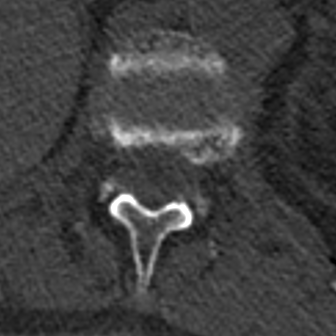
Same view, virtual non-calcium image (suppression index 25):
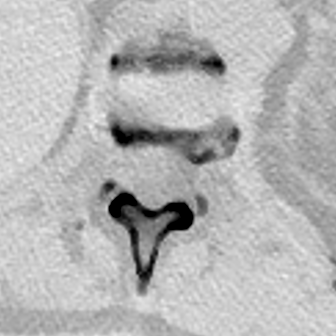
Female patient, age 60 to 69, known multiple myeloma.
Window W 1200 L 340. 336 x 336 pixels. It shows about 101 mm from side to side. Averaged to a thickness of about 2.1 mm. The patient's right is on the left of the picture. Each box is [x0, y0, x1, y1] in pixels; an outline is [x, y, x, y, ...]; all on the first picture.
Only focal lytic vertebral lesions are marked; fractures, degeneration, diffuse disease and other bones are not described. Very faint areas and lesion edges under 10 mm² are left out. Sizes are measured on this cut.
Top picture: spine CT, axial close-up, standard (polyenergetic) image; low-dose, no contrast.
Thoracic and lumbar spine.
The slice cuts parts of T12 and L1.
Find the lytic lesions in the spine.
No lytic lesion is recorded on this cut.